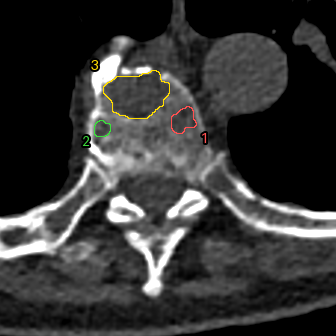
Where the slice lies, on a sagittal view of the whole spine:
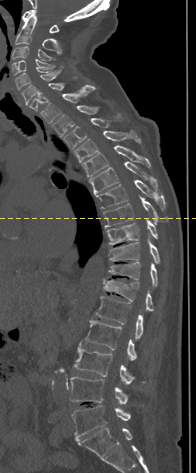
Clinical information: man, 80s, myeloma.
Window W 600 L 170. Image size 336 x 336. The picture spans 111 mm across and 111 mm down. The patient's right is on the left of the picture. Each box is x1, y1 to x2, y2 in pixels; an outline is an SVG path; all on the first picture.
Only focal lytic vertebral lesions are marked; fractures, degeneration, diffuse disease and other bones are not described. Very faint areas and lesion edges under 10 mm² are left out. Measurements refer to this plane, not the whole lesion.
Top picture: axial CT of the spine, zoomed in, conventional image; unenhanced low-dose dual-energy scan.
The slice cuts parts of T8 and T9.
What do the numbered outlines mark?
1. Lytic lesion, 9 x 7 mm, at x1=172 y1=107 x2=195 y2=132.
2. Lytic lesion, 6 x 5 mm, at x1=95 y1=121 x2=109 y2=135.
3. Lytic lesion, 21 x 15 mm, at x1=104 y1=71 x2=168 y2=117.